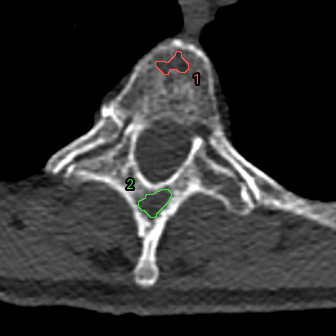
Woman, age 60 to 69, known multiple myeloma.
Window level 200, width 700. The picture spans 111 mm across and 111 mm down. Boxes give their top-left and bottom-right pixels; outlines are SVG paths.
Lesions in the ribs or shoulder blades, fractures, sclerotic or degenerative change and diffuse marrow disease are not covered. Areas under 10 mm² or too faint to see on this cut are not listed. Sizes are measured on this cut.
Axial CT slice, enlarged on the vertebra, monoenergetic 80 keV image; low-dose technique without contrast.
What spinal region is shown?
The slice lies in the thoracic spine.
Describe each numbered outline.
1. Osteolytic lesion, 1.0 x 0.7 cm, outline M177 52L187 64V68L184 71L170 68L167 73H164L156 63H168Z.
2. Osteolytic lesion, 1.1 x 0.7 cm, at x1=139 y1=190 x2=170 y2=216.